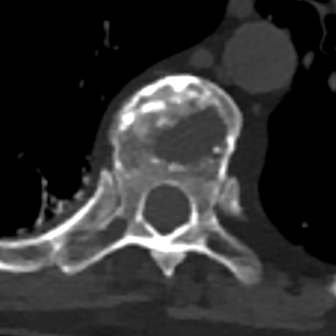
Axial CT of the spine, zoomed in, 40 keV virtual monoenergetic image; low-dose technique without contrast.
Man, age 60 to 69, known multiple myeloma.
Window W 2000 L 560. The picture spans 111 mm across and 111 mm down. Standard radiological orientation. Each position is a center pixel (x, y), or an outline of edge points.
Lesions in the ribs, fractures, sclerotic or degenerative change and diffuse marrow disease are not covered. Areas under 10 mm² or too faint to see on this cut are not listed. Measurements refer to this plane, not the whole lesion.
Thoracic spine.
The slice cuts parts of T7 and T8.
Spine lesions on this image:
10 x 5 mm focal osteolytic lesion, at center (114, 230). Focal osteolytic lesion, 29 x 15 mm, outline (209, 106) (227, 126) (221, 142) (212, 146) (211, 154) (202, 156) (196, 162) (173, 162) (160, 158) (152, 148) (144, 148) (182, 118). 10 x 4 mm focal osteolytic lesion, at center (223, 247).
In all, three focal osteolytic lesions on this image. Largest: 29 x 15 mm.